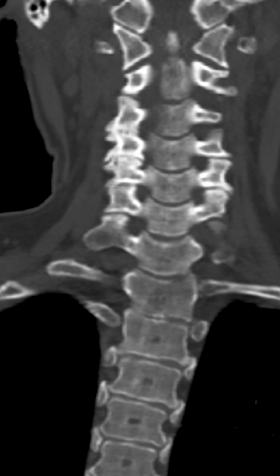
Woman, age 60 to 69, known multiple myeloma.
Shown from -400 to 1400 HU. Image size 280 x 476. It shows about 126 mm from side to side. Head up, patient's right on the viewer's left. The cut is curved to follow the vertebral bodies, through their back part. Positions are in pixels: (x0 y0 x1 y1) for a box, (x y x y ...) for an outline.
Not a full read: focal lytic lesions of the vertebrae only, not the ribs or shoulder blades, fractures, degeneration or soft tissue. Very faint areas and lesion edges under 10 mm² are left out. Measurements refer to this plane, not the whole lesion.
Spine CT, coronal reformat, conventional reconstruction; low-dose technique without contrast.
Levels shown: C1 to T5.
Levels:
C1: (96 23 256 69)
C2: (122 34 236 97)
C3: (105 96 221 132)
C4: (105 129 229 169)
C5: (103 158 232 200)
C6: (105 185 228 236)
C7: (83 214 232 274)
T1: (122 270 197 320)
T2: (118 311 189 364)
T3: (110 357 180 406)
T4: (101 397 167 445)
T5: (92 441 157 475)
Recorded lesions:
No lytic lesion was outlined on this cut.